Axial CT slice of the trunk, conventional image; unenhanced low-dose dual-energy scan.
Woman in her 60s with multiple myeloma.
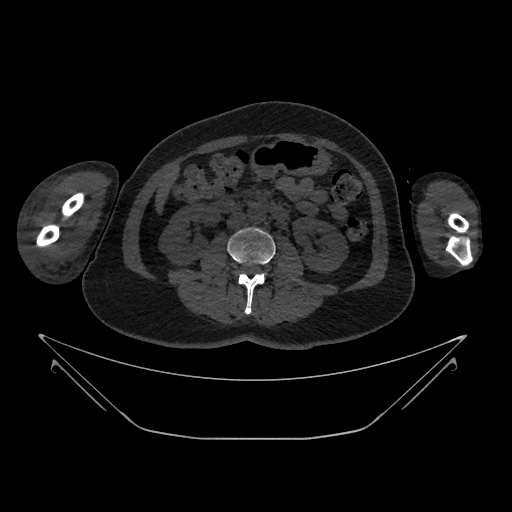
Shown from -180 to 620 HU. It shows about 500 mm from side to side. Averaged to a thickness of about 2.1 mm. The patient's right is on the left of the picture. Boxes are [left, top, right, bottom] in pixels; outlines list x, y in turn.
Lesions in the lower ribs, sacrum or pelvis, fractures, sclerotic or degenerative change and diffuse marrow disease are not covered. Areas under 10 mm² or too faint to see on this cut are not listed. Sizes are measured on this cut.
Lumbar spine.
This is L3.
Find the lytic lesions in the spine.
No lytic lesion was outlined on this cut.